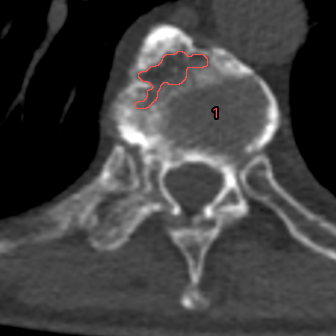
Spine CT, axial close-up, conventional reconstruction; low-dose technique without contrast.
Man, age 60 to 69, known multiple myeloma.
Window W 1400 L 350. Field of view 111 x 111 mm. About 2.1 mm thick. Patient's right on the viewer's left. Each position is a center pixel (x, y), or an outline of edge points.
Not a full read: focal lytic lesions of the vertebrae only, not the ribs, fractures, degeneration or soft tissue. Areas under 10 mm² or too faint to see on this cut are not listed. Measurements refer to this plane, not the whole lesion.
Thoracic spine.
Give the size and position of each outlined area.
1. Osteolytic lesion, 28 x 10 mm, outline (178, 52) (187, 57) (202, 55) (206, 59) (206, 64) (187, 66) (185, 76) (180, 82) (163, 81) (156, 91) (155, 98) (147, 106) (137, 107) (136, 103) (143, 102) (148, 96) (148, 91) (154, 87) (149, 81) (143, 80) (139, 74) (158, 66) (166, 55) (174, 55); attenuation near 30 HU.